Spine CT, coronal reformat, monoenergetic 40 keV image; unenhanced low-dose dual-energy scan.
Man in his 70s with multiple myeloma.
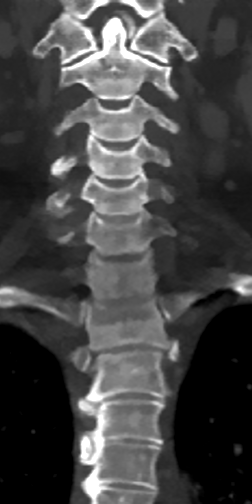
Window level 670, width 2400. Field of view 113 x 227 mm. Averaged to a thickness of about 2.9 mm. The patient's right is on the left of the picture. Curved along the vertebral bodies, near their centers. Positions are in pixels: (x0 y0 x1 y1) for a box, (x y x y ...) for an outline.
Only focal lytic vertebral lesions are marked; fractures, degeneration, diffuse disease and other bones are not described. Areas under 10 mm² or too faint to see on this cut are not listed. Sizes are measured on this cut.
Vertebrae in view: C1 to T5.
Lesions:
No focal lytic lesion is marked on this image.